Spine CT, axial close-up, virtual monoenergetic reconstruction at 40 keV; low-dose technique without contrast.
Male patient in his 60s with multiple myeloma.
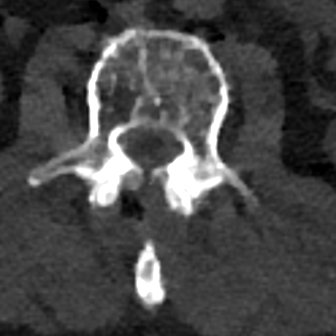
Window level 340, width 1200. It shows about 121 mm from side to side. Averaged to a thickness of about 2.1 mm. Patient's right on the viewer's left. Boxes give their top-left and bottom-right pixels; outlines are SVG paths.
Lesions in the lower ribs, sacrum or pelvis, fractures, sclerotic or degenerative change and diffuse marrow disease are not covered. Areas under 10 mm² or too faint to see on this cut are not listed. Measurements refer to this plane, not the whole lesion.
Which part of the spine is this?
Lumbar spine.
Vertebra: x1=30 y1=30 x2=239 y2=200.
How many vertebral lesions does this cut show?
Two focal lytic lesions.
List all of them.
- 26 by 15 mm focal lytic lesion, outline M116 68L123 69L122 73L129 87L132 90H139L140 93L135 98L129 113V120L119 122L102 136L98 112L103 105L100 101L98 82H104L112 89L114 88L117 83Z.
- 17 by 9 mm focal lytic lesion, in 6 parts (size of the first), x1=185 y1=101 x2=210 y2=147, x1=146 y1=38 x2=178 y2=66, outline M163 93H167L172 98L175 104V112L172 115L169 111L163 110L157 119L146 113L142 115L141 107L148 103L158 106L163 100Z, x1=184 y1=49 x2=208 y2=72, x1=206 y1=76 x2=219 y2=94 and x1=122 y1=47 x2=137 y2=59.